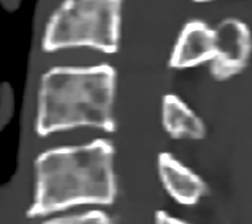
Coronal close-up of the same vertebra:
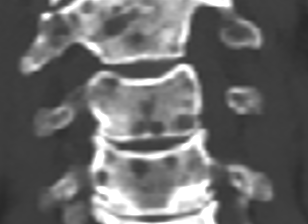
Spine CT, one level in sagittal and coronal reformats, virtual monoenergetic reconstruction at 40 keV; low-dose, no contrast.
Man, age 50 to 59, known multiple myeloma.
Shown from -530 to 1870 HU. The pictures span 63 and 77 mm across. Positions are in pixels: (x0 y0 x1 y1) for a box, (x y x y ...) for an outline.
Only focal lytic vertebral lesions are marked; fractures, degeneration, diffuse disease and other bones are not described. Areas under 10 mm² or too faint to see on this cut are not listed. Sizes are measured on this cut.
The pictures show the cervical spine.
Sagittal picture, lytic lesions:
7 x 3 mm focal osteolytic lesion, at (78 103 100 121).
4 x 3 mm focal osteolytic lesion, at (77 151 88 166).
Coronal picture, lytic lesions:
- 9 x 5 mm focal osteolytic lesion, at (104 11 133 34).
- 8 x 3 mm focal osteolytic lesion, at (132 122 162 133).
- 4 x 3 mm focal osteolytic lesion, at (175 114 189 128).
- 5 x 4 mm focal osteolytic lesion, at (131 160 146 178).
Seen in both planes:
The lesion at (78 103 100 121) (sagittal) is the one at (132 122 162 133) (coronal): 6 mm front to back, 8 mm side to side, 5 mm tall.
The lesion at (77 151 88 166) (sagittal) is the one at (131 160 146 178) (coronal): 3 mm front to back, 4 mm side to side, 5 mm tall.